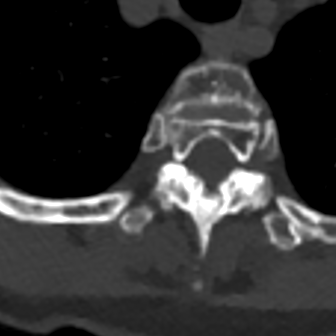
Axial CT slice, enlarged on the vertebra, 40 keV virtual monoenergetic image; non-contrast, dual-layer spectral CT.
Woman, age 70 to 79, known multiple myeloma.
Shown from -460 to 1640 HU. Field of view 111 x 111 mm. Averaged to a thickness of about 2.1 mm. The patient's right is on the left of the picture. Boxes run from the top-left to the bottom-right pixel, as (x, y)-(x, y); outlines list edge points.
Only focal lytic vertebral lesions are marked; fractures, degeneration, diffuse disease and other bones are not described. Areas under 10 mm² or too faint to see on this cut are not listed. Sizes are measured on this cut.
Thoracic spine.
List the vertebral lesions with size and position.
Lytic lesion, 20 by 9 mm, at (188, 70)-(249, 97).
Lytic lesion, 10 by 7 mm, outline (222, 129) (251, 132) (252, 138) (245, 142) (245, 148) (241, 150).